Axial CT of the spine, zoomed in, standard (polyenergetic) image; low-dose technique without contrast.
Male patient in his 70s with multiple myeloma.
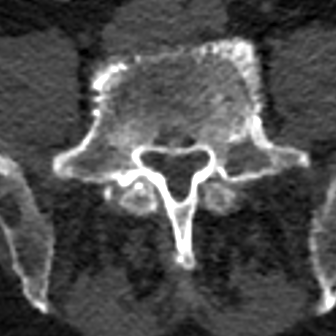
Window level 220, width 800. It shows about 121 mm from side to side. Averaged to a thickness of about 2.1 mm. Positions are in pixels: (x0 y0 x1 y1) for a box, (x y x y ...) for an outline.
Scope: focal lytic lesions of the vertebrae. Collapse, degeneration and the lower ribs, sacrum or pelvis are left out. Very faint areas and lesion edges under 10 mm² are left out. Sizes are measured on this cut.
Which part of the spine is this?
The slice lies in the lumbar spine.
The slice cuts parts of L4 and L5.
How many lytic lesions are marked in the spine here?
One lytic lesion.
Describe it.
- 1.0 x 0.5 cm lytic lesion, at (154 126 180 144).